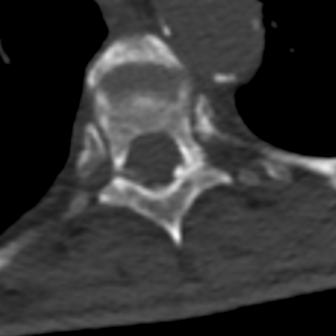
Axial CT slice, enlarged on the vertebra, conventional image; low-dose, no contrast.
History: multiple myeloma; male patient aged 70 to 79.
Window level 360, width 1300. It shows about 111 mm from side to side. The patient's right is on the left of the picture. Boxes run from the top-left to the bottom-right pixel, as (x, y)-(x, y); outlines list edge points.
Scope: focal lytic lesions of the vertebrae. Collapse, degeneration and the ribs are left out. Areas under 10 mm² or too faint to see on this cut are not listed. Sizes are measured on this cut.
Region: thoracic spine.
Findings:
No lytic lesion is recorded on this cut.